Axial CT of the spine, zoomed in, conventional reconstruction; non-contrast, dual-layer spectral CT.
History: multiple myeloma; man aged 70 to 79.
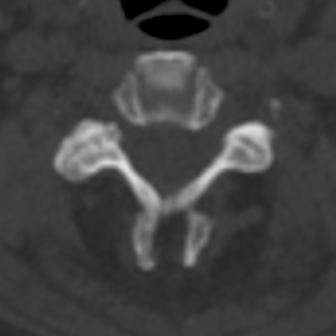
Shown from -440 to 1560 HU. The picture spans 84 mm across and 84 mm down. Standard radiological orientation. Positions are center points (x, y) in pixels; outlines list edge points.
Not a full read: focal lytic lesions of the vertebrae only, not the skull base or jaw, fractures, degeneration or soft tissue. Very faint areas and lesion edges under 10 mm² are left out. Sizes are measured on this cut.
The slice cuts parts of C2 and C3.
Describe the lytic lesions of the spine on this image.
No lytic lesion is recorded on this cut.